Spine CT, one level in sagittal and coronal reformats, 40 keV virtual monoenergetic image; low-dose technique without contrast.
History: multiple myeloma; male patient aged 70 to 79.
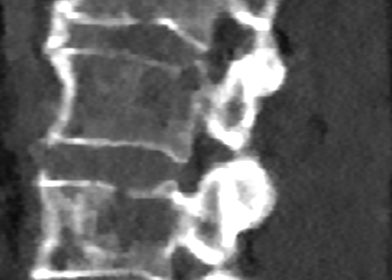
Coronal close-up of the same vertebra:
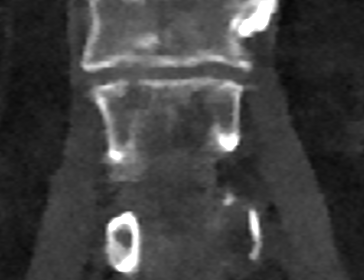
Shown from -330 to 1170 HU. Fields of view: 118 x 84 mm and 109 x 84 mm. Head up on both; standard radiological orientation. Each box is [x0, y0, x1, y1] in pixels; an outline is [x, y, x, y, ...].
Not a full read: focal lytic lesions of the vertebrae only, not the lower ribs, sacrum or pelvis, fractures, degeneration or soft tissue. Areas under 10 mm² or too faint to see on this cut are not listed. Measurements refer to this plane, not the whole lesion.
Thoracic and lumbar spine.
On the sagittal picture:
Partly shown focal osteolytic lesion, at [124, 0, 161, 13].
6 by 4 mm focal osteolytic lesion, at [142, 89, 159, 103].
8 by 6 mm focal osteolytic lesion, at [178, 63, 196, 87].
13 by 9 mm focal osteolytic lesion, outline [64, 227, 69, 227, 73, 232, 82, 256, 76, 259, 69, 258, 66, 267, 58, 269, 51, 262, 51, 256, 61, 243, 61, 230].
24 by 18 mm focal osteolytic lesion, outline [117, 191, 122, 191, 133, 200, 151, 198, 166, 204, 166, 212, 174, 219, 167, 238, 154, 243, 134, 240, 124, 251, 119, 245, 117, 233, 111, 230, 98, 233, 97, 219, 105, 217, 116, 202].
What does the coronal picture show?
- 8 by 5 mm focal osteolytic lesion, at [123, 81, 141, 106].
- 5 by 4 mm focal osteolytic lesion, at [217, 105, 229, 120].
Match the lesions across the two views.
The lesion at [178, 63, 196, 87] (sagittal) is the one at [123, 81, 141, 106] (coronal): 6 mm front to back, 6 mm side to side, 8 mm tall.